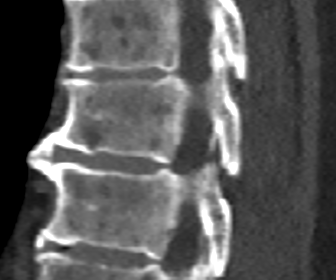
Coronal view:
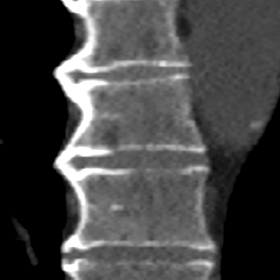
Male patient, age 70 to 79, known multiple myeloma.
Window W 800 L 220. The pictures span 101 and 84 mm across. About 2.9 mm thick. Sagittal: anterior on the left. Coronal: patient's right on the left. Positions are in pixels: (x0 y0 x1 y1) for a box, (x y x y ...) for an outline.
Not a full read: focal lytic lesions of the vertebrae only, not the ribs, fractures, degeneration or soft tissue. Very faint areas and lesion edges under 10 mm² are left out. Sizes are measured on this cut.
Two enlarged CT reformats of a vertebra, sagittal then coronal, 80 keV virtual monoenergetic image; low-dose, no contrast.
The pictures show the thoracic spine.
Centered on T8. Also in view: T7, T9 and T10.
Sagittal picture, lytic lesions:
7 x 5 mm focal lytic lesion, at (79 41 101 59). 4 x 3 mm focal lytic lesion, at (112 17 124 27). 6 x 5 mm focal lytic lesion, at (86 127 101 144).
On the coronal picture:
Focal lytic lesion, 6 x 5 mm, at (107 43 123 60). 7 x 4 mm focal lytic lesion, at (140 31 155 53). 5 x 4 mm focal lytic lesion, at (102 128 118 145).
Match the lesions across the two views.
Sagittal (79 41 101 59) matches coronal (107 43 123 60); AP 7 mm, transverse 5 mm, craniocaudal 6 mm.
Sagittal (86 127 101 144) matches coronal (102 128 118 145); AP 5 mm, transverse 5 mm, craniocaudal 5 mm.